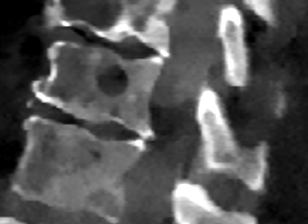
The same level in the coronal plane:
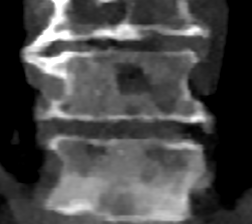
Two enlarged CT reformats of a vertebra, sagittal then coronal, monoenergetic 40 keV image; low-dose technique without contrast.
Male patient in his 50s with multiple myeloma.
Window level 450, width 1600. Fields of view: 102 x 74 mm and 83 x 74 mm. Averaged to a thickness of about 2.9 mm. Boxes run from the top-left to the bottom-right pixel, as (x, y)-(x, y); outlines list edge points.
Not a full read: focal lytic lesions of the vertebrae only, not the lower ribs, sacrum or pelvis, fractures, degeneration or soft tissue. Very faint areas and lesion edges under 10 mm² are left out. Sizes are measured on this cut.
The pictures show the thoracic spine.
Centered on T11. Neighbors in view: T9, T10 and T12.
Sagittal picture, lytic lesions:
[{"label": "focal osteolytic lesion", "size": "partly visible", "location": "seen as 2 separate areas, (60, 0)-(136, 27) and (136, 15)-(144, 27)"},
{"label": "focal osteolytic lesion", "size": "11 x 10 mm", "location": "(96, 65)-(127, 96)"},
{"label": "focal osteolytic lesion", "size": "6 x 3 mm", "location": "(42, 134)-(52, 152)"}]
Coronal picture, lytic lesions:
[{"label": "focal osteolytic lesion", "size": "partly visible", "location": "outline (73, 0) (92, 0) (97, 6) (112, 0) (175, 0) (176, 17) (183, 23) (177, 29) (160, 23) (132, 23) (129, 21) (132, 14) (129, 10) (116, 23) (82, 25) (75, 23) (67, 14)"},
{"label": "focal osteolytic lesion", "size": "14 x 10 mm", "location": "(115, 63)-(151, 94)"},
{"label": "focal osteolytic lesion", "size": "6 x 5 mm", "location": "(158, 96)-(175, 112)"},
{"label": "focal osteolytic lesion", "size": "11 x 8 mm", "location": "(75, 142)-(106, 167)"},
{"label": "focal osteolytic lesion", "size": "6 x 5 mm", "location": "(147, 145)-(163, 161)"}]
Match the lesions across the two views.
Sagittal (96, 65)-(127, 96) matches coronal (115, 63)-(151, 94); AP 10 mm, transverse 12 mm, craniocaudal 10 mm.